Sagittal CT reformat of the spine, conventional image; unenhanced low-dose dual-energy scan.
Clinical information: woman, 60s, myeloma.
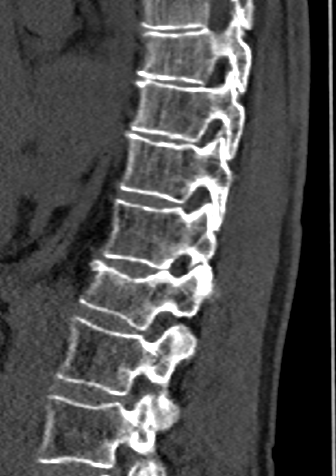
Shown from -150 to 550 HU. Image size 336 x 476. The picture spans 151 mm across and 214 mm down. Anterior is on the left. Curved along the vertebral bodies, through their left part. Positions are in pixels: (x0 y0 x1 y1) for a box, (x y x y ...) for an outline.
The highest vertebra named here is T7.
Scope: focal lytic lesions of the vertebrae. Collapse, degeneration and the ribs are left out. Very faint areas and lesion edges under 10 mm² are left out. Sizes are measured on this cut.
Vertebrae in view: T7 to L3.
Vertebrae:
T7: (144 0 252 28)
T8: (138 19 251 92)
T9: (132 73 244 158)
T10: (120 135 233 228)
T11: (103 200 215 280)
T12: (80 261 213 330)
L1: (56 318 196 427)
L2: (38 395 165 475)
L3: (127 461 146 475)
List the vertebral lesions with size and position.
| Label | Size on this cut | Position |
|---|---|---|
| focal lytic lesion | 6 x 3 mm | (154 107 160 120) |
| focal lytic lesion | 9 x 7 mm | (175 93 190 109) |
| focal lytic lesion | 15 x 12 mm | seen as 2 separate areas, of which the first was measured, outline (189 148 194 152 193 157 188 158 187 161 190 166 189 168 196 173 188 178 184 178 180 174 171 175 169 173 171 163 173 161 180 162 182 160 182 151) and (151 161 165 180) |
| focal lytic lesion | 12 x 7 mm | (119 204 133 231) |
| focal lytic lesion | 6 x 3 mm | (160 219 167 231) |
| focal lytic lesion | 16 x 10 mm | (71 342 97 375) |
| focal lytic lesion | 14 x 6 mm | (54 425 66 454) |